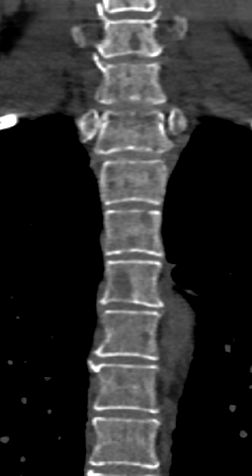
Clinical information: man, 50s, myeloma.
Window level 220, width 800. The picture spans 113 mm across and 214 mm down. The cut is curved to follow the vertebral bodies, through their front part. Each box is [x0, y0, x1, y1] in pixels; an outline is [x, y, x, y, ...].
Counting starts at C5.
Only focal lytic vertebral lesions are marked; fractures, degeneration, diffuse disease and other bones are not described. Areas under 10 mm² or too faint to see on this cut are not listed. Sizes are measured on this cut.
Coronal CT reformat of the spine, standard (polyenergetic) image; low-dose technique without contrast.
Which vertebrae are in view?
Vertebrae in view: C5 to T8.
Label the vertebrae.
C5: [103, 0, 154, 12]; C6: [71, 7, 187, 57]; C7: [94, 57, 165, 103]; T1: [94, 110, 171, 153]; T2: [101, 160, 167, 204]; T3: [103, 209, 163, 255]; T4: [101, 260, 162, 306]; T5: [95, 310, 158, 358]; T6: [90, 364, 158, 412]; T7: [90, 417, 158, 468]; T8: [86, 470, 156, 475]
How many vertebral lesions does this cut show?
Eleven lytic lesions.
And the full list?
Lytic lesion, 0.8 x 0.5 cm, at [129, 33, 139, 49].
Lytic lesion, 0.8 x 0.5 cm, at [108, 84, 121, 99].
Lytic lesion, 0.6 x 0.4 cm, at [100, 139, 111, 150].
Lytic lesion, 0.6 x 0.4 cm, at [106, 181, 115, 193].
Lytic lesion, 0.4 x 0.3 cm, at [107, 167, 114, 175].
Lytic lesion, 0.8 x 0.5 cm, at [107, 239, 121, 249].
Lytic lesion, 0.5 x 0.4 cm, at [127, 235, 136, 244].
Lytic lesion, 0.8 x 0.5 cm, at [140, 212, 153, 227].
Lytic lesion, 1.2 x 0.8 cm, at [113, 271, 130, 298]; mean about 70 HU.
Lytic lesion, 0.9 x 0.3 cm, at [142, 332, 149, 351].
Lytic lesion, 0.4 x 0.4 cm, at [116, 375, 124, 383].